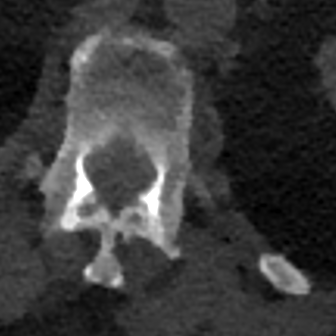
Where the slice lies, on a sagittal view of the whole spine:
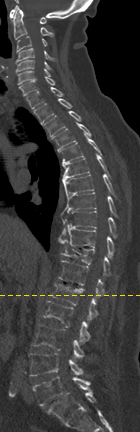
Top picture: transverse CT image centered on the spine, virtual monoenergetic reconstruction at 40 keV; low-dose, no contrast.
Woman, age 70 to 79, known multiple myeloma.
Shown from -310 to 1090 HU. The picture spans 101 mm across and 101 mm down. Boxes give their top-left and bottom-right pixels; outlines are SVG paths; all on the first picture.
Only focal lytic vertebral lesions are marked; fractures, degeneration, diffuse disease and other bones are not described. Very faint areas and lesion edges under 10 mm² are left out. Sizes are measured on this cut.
Levels in the slice: T12 and L1.
Lesions:
- 13 mm lytic lesion, outline M137 51H146L156 60L162 58L169 65L172 76L169 69L160 73L156 82L150 75L143 86L142 77L136 73Z.